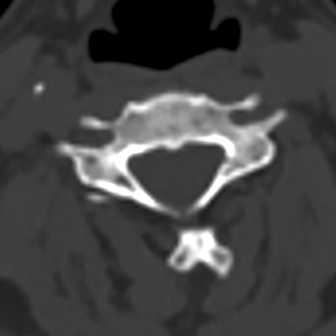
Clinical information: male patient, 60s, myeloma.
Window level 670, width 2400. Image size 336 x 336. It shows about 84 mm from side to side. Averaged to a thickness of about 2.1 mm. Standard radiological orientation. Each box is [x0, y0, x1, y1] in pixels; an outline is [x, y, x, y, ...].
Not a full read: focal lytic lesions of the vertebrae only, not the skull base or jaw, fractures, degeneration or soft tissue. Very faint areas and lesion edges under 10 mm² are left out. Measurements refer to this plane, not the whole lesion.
Transverse CT image centered on the spine, 40 keV virtual monoenergetic image; non-contrast, dual-layer spectral CT.
The slice lies in the cervical spine.
The slice cuts parts of C3 and C4.
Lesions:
No focal lytic lesion is marked on this image.